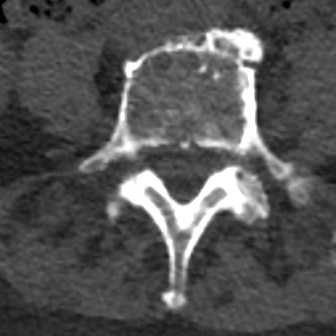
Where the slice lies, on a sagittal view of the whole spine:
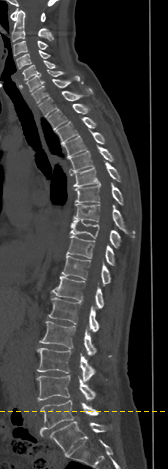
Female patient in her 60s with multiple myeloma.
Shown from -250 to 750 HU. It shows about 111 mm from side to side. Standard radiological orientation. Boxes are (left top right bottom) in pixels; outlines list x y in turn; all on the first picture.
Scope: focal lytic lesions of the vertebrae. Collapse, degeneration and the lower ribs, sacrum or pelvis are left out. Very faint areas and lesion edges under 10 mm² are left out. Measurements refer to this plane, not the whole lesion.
First image: axial CT slice, enlarged on the vertebra, conventional image; low-dose technique without contrast.
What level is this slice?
Level: L5.
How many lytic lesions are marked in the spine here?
One lytic lesion.
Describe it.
- 7 mm lytic lesion, at (153 54 171 69).